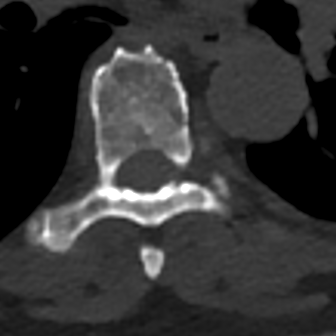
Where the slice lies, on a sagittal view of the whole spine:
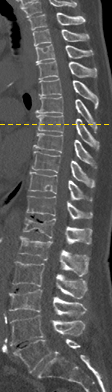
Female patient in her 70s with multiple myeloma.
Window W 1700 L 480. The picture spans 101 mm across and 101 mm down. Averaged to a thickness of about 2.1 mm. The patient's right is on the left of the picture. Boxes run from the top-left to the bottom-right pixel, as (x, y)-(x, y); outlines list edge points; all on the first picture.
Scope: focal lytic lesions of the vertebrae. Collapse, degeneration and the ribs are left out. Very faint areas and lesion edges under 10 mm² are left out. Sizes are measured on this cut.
Top picture: transverse CT image centered on the spine, virtual monoenergetic reconstruction at 40 keV; non-contrast, dual-layer spectral CT.
The slice cuts parts of T6 and T7.
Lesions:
12 mm lytic lesion, outline (132, 63) (144, 64) (150, 68) (150, 73) (138, 75) (134, 70) (131, 77) (122, 83) (119, 82) (112, 73). 7 mm lytic lesion, at (167, 107)-(186, 124).
Summary: two lytic lesions. The largest measures 12 mm.